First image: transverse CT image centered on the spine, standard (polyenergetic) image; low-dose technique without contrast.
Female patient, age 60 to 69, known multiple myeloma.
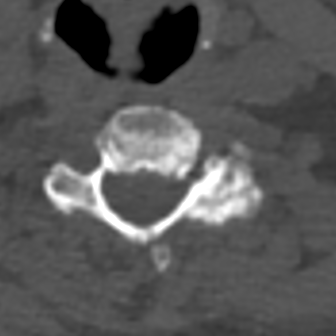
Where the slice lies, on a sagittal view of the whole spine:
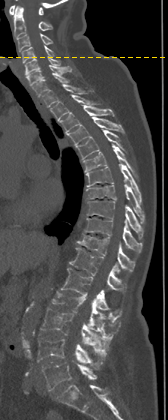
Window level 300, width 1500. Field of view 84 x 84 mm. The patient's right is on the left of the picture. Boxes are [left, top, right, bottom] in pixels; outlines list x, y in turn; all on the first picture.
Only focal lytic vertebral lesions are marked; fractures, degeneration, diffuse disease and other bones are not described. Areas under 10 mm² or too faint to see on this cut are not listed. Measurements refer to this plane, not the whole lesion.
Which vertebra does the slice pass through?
The slice cuts parts of C4 and C5.
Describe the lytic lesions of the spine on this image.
No focal lytic lesion is marked on this image.